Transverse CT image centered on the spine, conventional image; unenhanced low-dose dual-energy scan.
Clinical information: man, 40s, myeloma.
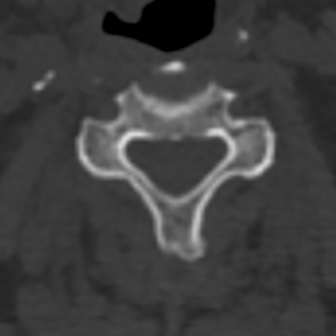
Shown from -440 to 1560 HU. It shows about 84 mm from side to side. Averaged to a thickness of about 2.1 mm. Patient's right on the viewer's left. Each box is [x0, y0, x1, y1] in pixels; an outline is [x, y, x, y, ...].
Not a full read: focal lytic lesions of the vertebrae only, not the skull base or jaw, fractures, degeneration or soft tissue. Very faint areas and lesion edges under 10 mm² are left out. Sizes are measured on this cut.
Region: cervical spine.
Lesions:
No lytic lesion is recorded on this cut.